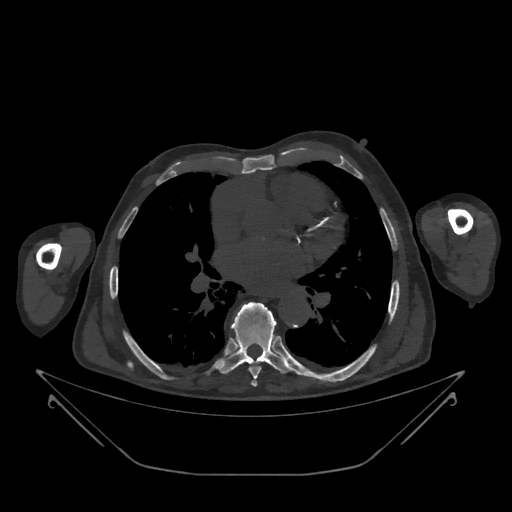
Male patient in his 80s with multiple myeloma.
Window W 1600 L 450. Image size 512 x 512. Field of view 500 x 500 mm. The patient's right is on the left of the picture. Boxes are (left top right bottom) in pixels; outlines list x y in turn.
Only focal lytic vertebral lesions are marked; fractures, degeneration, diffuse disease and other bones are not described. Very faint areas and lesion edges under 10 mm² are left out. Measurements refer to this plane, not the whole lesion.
CT, axial slice, full field of view, 40 keV virtual monoenergetic image; low-dose technique without contrast.
The slice lies in the thoracic spine.
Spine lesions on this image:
No lytic lesion is recorded on this cut.